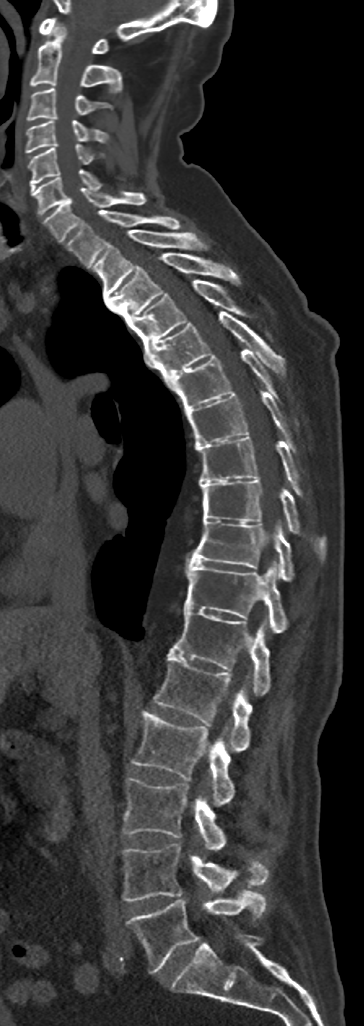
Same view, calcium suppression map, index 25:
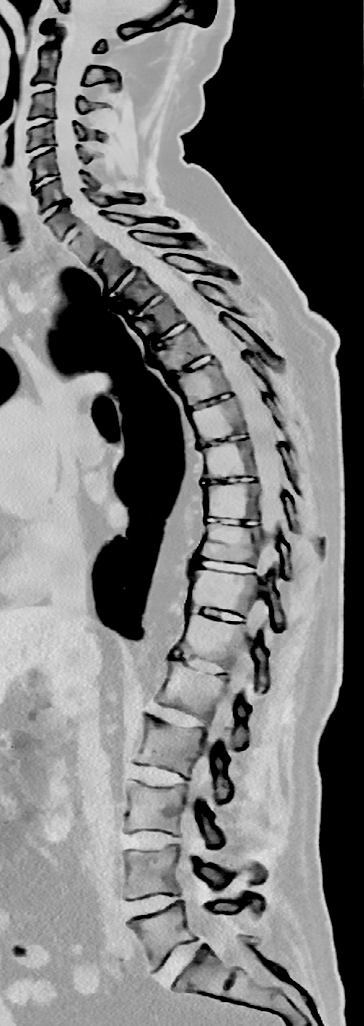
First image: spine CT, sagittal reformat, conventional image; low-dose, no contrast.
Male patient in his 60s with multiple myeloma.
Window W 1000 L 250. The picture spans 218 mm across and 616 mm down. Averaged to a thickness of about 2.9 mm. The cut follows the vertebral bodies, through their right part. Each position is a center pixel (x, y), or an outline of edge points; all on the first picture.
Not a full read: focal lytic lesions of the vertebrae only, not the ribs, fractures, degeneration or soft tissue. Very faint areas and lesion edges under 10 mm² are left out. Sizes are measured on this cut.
The image shows C1 to L5.
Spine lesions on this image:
Osteolytic lesion, 7 x 5 mm, at center (94, 73). Osteolytic lesion, 6 x 4 mm, at center (41, 170). Osteolytic lesion, 7 x 4 mm, at center (57, 194). Osteolytic lesion, 24 x 19 mm, in 2 parts (size of the first), outline (230, 444) (233, 444) (237, 448) (238, 457) (243, 464) (243, 471) (240, 474) (233, 473) (223, 476) (219, 473) (215, 475) (208, 465) (207, 457) (210, 449) (212, 447) (221, 447) and outline (214, 406) (219, 407) (218, 411) (222, 416) (222, 422) (229, 429) (228, 433) (225, 432) (217, 437) (199, 433) (194, 417) (195, 412) (203, 411); attenuation near 30 HU. 25 x 19 mm osteolytic lesion, outline (238, 485) (242, 485) (245, 490) (243, 493) (245, 502) (242, 515) (215, 515) (210, 506) (212, 492) (222, 486) (236, 487); attenuation near 20 HU. Osteolytic lesion, 19 x 10 mm, at center (225, 534); attenuation near 20 HU. 33 x 22 mm osteolytic lesion, outline (201, 571) (232, 574) (234, 577) (232, 583) (235, 585) (238, 583) (238, 576) (243, 576) (243, 587) (235, 595) (231, 608) (218, 607) (209, 602) (200, 605) (195, 601) (192, 592) (195, 590); attenuation near 10 HU. Osteolytic lesion, 28 x 23 mm, outline (195, 615) (201, 615) (212, 621) (230, 624) (230, 639) (227, 641) (218, 639) (217, 644) (207, 654) (197, 653) (187, 640) (191, 617); attenuation near 10 HU. 34 x 22 mm osteolytic lesion, outline (175, 664) (219, 679) (222, 686) (217, 689) (218, 694) (205, 705) (201, 704) (199, 709) (185, 704) (175, 690) (173, 695) (168, 695) (168, 682) (171, 680) (169, 677) (174, 671); attenuation near 50 HU.
Total: nine osteolytic lesions.